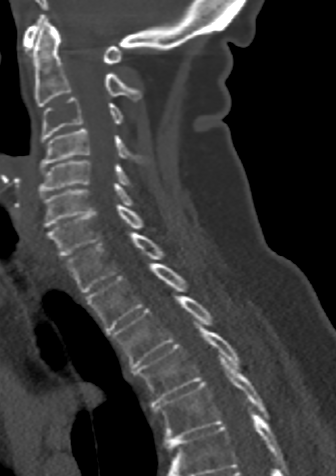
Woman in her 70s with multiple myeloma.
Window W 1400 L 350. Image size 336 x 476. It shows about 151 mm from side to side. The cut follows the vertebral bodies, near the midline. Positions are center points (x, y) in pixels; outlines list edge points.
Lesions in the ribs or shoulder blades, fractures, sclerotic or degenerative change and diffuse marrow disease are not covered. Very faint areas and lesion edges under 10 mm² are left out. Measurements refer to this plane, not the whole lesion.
Spine CT, sagittal reformat, conventional reconstruction; unenhanced low-dose dual-energy scan.
Levels shown: C1 to T6.
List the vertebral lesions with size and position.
| Label | Size on this cut | Position |
|---|---|---|
| focal osteolytic lesion | 4 by 3 mm | center (53, 70) |
| focal osteolytic lesion | 15 by 9 mm | center (62, 114) |
| focal osteolytic lesion | 4 by 3 mm | center (59, 209) |
| focal osteolytic lesion | 8 by 4 mm | center (157, 384) |
| focal osteolytic lesion | 15 by 11 mm | center (184, 419) |